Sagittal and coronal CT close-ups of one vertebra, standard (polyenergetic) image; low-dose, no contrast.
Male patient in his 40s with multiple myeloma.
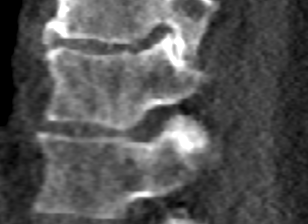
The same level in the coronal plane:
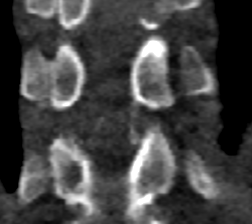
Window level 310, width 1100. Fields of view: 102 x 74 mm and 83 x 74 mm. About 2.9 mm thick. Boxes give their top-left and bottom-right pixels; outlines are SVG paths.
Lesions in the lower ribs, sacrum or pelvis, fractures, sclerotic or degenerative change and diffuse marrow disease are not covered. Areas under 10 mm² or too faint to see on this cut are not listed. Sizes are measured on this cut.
Thoracic spine.
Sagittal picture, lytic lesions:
Osteolytic lesion, 6 x 4 mm, at x1=78 y1=61 x2=90 y2=76. Osteolytic lesion, 7 x 5 mm, at x1=84 y1=93 x2=100 y2=114. 11 x 5 mm osteolytic lesion, at x1=105 y1=66 x2=121 y2=97. 12 x 6 mm osteolytic lesion, at x1=141 y1=69 x2=172 y2=90; attenuation near 80 HU. Osteolytic lesion, 6 x 4 mm, at x1=122 y1=175 x2=137 y2=188.
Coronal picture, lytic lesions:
Partly shown osteolytic lesion, at x1=139 y1=0 x2=156 y2=20. 7 x 6 mm osteolytic lesion, at x1=56 y1=73 x2=76 y2=90. 6 x 4 mm osteolytic lesion, at x1=142 y1=83 x2=159 y2=95.
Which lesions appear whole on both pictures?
The lesion at x1=141 y1=69 x2=172 y2=90 (sagittal) is the one at x1=56 y1=73 x2=76 y2=90 (coronal): 10 mm front to back, 7 mm side to side, 7 mm tall.